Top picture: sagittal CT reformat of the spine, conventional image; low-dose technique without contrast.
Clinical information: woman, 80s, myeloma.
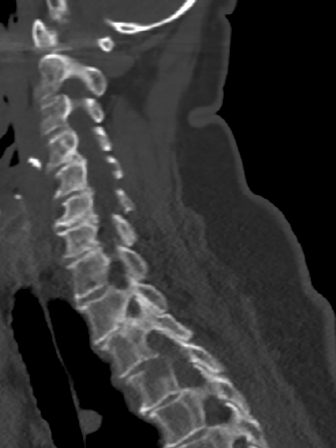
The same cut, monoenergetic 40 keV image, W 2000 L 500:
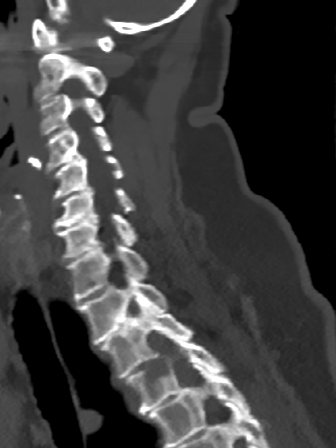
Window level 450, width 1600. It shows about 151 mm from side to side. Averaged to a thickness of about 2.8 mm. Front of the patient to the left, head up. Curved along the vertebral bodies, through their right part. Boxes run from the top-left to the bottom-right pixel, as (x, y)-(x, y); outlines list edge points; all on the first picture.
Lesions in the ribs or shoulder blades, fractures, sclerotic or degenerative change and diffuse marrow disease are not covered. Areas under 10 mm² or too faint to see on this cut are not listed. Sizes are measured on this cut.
Vertebrae in view: C1 to T6.
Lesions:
| Finding | Size | Location |
|---|---|---|
| lytic lesion | 18 x 12 mm | outline (149, 359) (164, 359) (163, 361) (167, 368) (167, 371) (164, 374) (159, 375) (151, 384) (156, 391) (156, 396) (149, 395) (145, 390) (145, 382) (147, 380) (145, 375) (147, 371) (139, 369) (139, 365) (148, 362) |